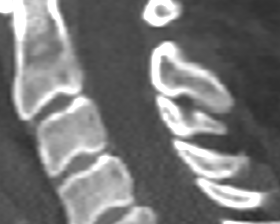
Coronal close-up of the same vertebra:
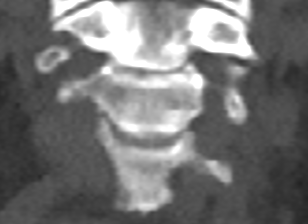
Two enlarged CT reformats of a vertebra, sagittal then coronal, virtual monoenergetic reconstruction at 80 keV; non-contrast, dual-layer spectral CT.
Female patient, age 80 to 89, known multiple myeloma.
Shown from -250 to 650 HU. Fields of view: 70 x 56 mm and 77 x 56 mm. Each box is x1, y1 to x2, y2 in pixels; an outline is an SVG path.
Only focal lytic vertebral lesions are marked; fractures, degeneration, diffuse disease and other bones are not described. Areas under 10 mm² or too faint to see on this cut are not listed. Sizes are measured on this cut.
The pictures show the cervical spine.
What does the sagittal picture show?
No lytic lesion is recorded on this cut.
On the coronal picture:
No focal lytic lesion is marked on this image.